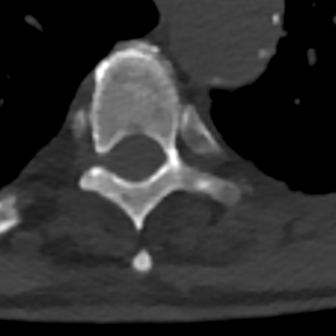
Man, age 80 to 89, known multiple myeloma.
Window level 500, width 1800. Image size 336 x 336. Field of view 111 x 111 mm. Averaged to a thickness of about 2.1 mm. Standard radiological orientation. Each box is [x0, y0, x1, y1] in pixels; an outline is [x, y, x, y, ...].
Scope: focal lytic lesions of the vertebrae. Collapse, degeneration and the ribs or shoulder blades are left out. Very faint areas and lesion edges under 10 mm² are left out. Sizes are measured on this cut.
Spine CT, axial close-up, virtual monoenergetic reconstruction at 40 keV; low-dose technique without contrast.
Region: thoracic spine.
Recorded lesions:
No lytic lesion was outlined on this cut.